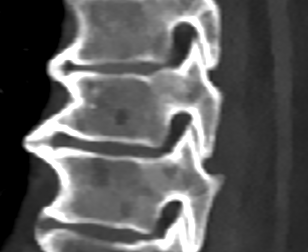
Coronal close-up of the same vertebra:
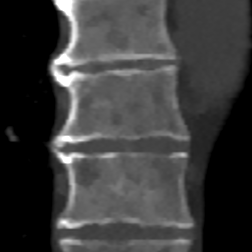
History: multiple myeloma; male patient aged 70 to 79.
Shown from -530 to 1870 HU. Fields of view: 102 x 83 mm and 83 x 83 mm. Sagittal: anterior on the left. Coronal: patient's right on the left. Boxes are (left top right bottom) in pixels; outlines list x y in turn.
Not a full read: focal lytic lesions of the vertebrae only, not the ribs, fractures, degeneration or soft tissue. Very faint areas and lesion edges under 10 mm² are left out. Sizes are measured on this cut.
Two enlarged CT reformats of a vertebra, sagittal then coronal, 40 keV virtual monoenergetic image; low-dose technique without contrast.
Thoracic spine.
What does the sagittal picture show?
[{"label": "lytic lesion", "size": "13 mm", "location": "outline (110 88 114 89 114 93 105 101 111 107 128 111 128 118 124 124 116 124 113 115 97 106 97 99)"}]
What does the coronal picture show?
[{"label": "lytic lesion", "size": "5 mm", "location": "(78 97 91 109)"}]
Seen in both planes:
Sagittal (97 88 128 124) matches coronal (78 97 91 109); AP 10 mm, transverse 4 mm, craniocaudal 12 mm.